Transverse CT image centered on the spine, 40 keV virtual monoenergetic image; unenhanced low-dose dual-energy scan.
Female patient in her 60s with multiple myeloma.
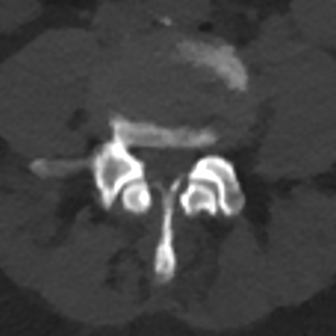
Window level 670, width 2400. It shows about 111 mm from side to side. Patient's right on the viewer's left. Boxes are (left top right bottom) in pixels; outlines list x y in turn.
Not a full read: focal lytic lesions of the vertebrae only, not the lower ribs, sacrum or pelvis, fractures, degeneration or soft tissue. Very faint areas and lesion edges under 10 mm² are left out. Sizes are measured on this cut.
Region: lumbar spine.
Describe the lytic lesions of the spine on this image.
No lytic lesion was outlined on this cut.